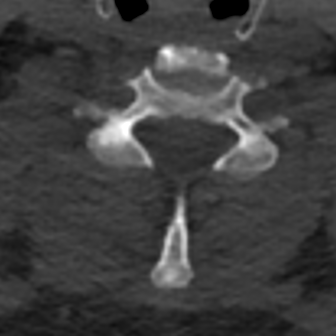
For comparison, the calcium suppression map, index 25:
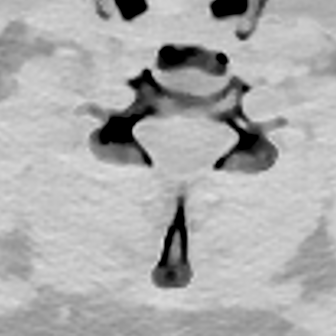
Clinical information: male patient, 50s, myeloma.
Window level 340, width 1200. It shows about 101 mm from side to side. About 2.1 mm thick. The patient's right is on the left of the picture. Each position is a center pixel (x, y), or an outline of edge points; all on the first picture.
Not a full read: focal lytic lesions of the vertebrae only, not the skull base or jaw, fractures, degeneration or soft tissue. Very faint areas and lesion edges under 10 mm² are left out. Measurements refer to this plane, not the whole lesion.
Top picture: axial CT of the spine, zoomed in, standard (polyenergetic) image; low-dose, no contrast.
Region: cervical spine.
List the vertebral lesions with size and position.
No lytic lesion is recorded on this cut.